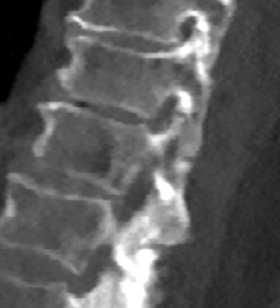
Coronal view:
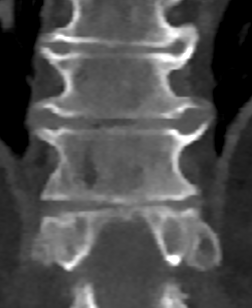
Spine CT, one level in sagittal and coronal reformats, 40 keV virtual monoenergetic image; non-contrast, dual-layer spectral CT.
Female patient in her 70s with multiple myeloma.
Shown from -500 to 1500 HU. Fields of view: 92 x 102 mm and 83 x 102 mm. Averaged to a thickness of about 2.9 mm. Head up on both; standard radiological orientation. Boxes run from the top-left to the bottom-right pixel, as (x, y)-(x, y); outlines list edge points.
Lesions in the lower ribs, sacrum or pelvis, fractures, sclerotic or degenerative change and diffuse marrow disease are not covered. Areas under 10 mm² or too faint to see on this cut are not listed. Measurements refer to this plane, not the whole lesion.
Thoracic and lumbar spine.
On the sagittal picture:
Partly shown osteolytic lesion, at (89, 0)-(158, 12). Osteolytic lesion, 11 x 8 mm, at (87, 142)-(110, 175).
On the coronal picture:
Osteolytic lesion, partly shown, at (82, 0)-(130, 23). Osteolytic lesion, 11 x 5 mm, at (82, 152)-(98, 186).
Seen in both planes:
Sagittal (87, 142)-(110, 175) matches coronal (82, 152)-(98, 186); AP 8 mm, transverse 5 mm, craniocaudal 11 mm.